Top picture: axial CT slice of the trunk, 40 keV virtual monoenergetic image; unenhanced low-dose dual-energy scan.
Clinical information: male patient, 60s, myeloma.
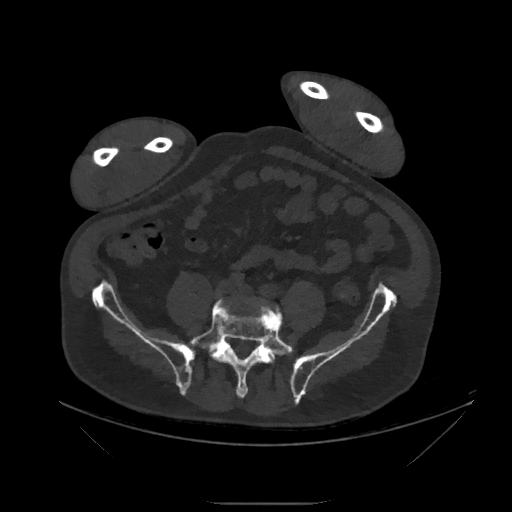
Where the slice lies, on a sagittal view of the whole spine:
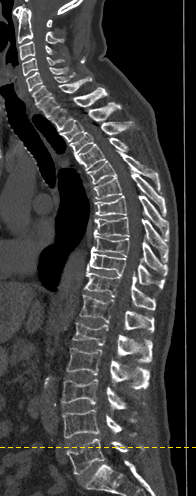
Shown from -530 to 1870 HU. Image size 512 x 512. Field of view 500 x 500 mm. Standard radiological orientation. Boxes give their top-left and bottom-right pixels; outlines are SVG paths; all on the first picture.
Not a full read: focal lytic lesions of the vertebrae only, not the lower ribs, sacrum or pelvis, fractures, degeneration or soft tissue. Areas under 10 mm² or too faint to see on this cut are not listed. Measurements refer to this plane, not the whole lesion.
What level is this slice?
The slice passes through L5.
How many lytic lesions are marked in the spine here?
Three focal osteolytic lesions.
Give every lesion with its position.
0.7 x 0.4 cm focal osteolytic lesion, at x1=214 y1=324 x2=217 y2=330.
1.8 x 1.2 cm focal osteolytic lesion, in 2 parts (size of the first), x1=235 y1=324 x2=252 y2=336 and x1=227 y1=323 x2=236 y2=329.
1.0 x 0.7 cm focal osteolytic lesion, at x1=257 y1=327 x2=264 y2=335.